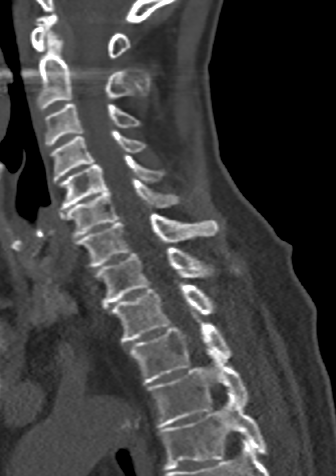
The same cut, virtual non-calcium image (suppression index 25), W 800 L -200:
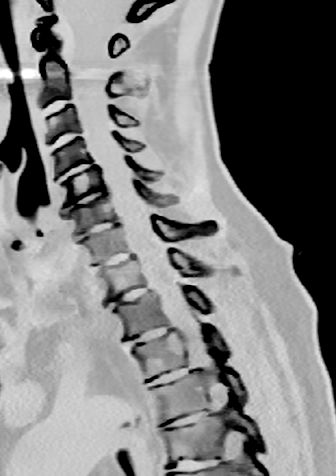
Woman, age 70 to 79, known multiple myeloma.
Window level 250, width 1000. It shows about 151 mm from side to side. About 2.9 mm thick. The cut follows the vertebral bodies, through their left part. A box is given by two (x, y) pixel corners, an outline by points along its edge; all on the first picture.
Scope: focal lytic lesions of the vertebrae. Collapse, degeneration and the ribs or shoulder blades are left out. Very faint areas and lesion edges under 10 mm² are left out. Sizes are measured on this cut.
Top picture: spine CT, sagittal reformat, conventional image; unenhanced low-dose dual-energy scan.
Vertebrae in view: C1 to T6.
Levels:
C1: (30, 18)-(129, 57); C2: (37, 18)-(151, 108); C3: (45, 103)-(140, 143); C4: (52, 131)-(144, 179); C5: (61, 155)-(163, 208); C6: (61, 180)-(178, 237); C7: (78, 214)-(218, 267); T1: (98, 248)-(205, 307); T2: (112, 284)-(213, 340); T3: (130, 322)-(231, 382); T4: (148, 351)-(246, 426); T5: (161, 395)-(266, 468); T6: (165, 441)-(269, 475)
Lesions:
Focal osteolytic lesion, 5 mm, at (111, 84)-(122, 92). Focal osteolytic lesion, 8 mm, at (76, 174)-(88, 191). Focal osteolytic lesion, 6 mm, at (115, 276)-(126, 288). 10 mm focal osteolytic lesion, at (169, 332)-(181, 353). Focal osteolytic lesion, 11 mm, at (171, 439)-(192, 456); mean about 70 HU.
Total: five focal osteolytic lesions.